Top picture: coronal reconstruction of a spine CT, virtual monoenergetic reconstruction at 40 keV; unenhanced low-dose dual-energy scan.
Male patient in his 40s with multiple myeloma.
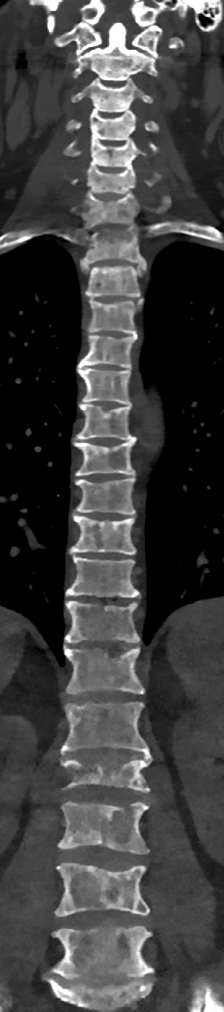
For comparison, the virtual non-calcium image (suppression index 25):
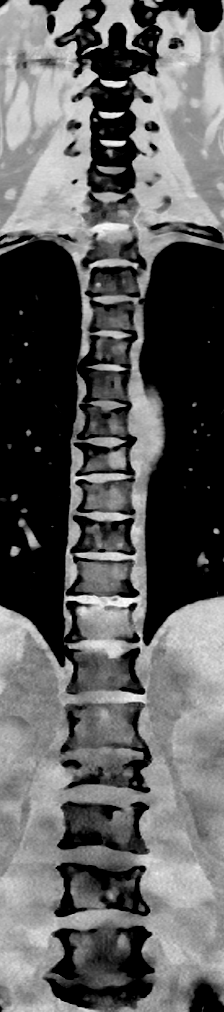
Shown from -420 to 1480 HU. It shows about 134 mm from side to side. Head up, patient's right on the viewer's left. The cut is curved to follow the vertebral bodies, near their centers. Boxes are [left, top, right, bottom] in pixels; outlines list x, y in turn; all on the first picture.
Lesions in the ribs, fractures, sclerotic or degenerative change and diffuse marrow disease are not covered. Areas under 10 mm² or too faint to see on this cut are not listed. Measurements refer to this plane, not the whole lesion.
Levels shown: C1 to L5.
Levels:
C1: [54, 22, 183, 57]; C2: [74, 23, 157, 79]; C3: [72, 78, 152, 112]; C4: [67, 109, 157, 139]; C5: [65, 138, 157, 167]; C6: [72, 163, 160, 193]; C7: [73, 192, 170, 227]; T1: [85, 226, 141, 262]; T2: [86, 266, 139, 297]; T3: [88, 300, 135, 333]; T4: [80, 336, 134, 366]; T5: [80, 369, 130, 402]; T6: [77, 405, 131, 439]; T7: [75, 439, 134, 474]; T8: [75, 479, 134, 513]; T9: [71, 516, 136, 553]; T10: [66, 558, 139, 597]; T11: [65, 602, 139, 642]; T12: [64, 648, 144, 692]; L1: [61, 703, 149, 757]; L2: [62, 759, 151, 790]; L3: [58, 804, 149, 853]; L4: [55, 864, 149, 916]; L5: [53, 927, 153, 978]
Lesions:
[{"label": "osteolytic lesion", "size": "5 mm", "location": "[84, 205, 89, 212]"},
{"label": "osteolytic lesion", "size": "6 mm", "location": "[115, 344, 123, 351]"},
{"label": "osteolytic lesion", "size": "10 mm", "location": "[114, 377, 123, 392]"},
{"label": "osteolytic lesion", "size": "8 mm", "location": "[109, 414, 115, 427]"},
{"label": "osteolytic lesion", "size": "11 mm", "location": "[110, 452, 123, 467]"},
{"label": "osteolytic lesion", "size": "14 mm", "location": "[93, 525, 102, 547]"},
{"label": "osteolytic lesion", "size": "17 mm", "location": "[77, 607, 104, 617]"},
{"label": "osteolytic lesion", "size": "6 mm", "location": "[121, 734, 130, 741]"},
{"label": "osteolytic lesion", "size": "16 mm", "location": "[70, 764, 95, 778]"},
{"label": "osteolytic lesion", "size": "22 mm", "location": "[109, 808, 133, 843]"},
{"label": "osteolytic lesion", "size": "6 mm", "location": "[106, 891, 113, 899]"},
{"label": "osteolytic lesion", "size": "6 mm", "location": "[137, 902, 144, 910]"},
{"label": "osteolytic lesion", "size": "6 mm", "location": "[82, 936, 90, 946]"},
{"label": "osteolytic lesion", "size": "11 mm", "location": "[117, 933, 128, 949]"}]